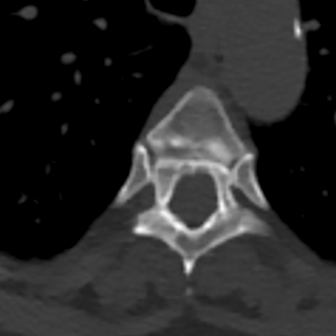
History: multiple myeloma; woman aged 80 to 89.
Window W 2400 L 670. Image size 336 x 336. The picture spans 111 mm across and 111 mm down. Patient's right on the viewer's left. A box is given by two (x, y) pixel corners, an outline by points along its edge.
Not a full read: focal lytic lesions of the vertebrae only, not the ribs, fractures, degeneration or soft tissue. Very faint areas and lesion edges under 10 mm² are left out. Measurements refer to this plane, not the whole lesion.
Axial CT of the spine, zoomed in, 40 keV virtual monoenergetic image; non-contrast, dual-layer spectral CT.
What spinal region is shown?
The slice lies in the thoracic spine.
Levels in the slice: T4 and T5.
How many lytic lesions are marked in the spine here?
One osteolytic lesion.
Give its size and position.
- 1.1 x 0.6 cm osteolytic lesion, outline (185, 106) (193, 106) (198, 113) (183, 115) (180, 121) (182, 133) (170, 130) (176, 114).